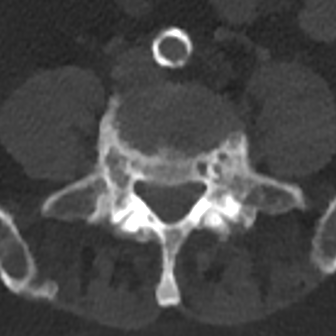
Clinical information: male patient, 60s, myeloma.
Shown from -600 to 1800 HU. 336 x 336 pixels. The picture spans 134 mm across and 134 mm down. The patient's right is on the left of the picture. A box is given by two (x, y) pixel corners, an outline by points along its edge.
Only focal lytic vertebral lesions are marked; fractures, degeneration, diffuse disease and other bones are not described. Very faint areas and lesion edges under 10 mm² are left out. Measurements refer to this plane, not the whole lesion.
Spine CT, axial close-up, virtual monoenergetic reconstruction at 40 keV; non-contrast, dual-layer spectral CT.
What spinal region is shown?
Lumbar spine.
The slice cuts parts of L4 and L5.
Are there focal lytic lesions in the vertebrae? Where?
No focal lytic lesion is marked on this image.